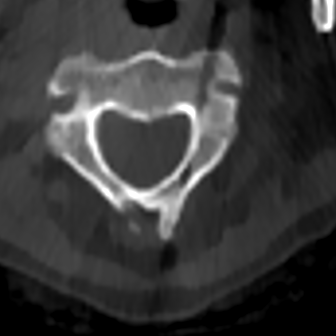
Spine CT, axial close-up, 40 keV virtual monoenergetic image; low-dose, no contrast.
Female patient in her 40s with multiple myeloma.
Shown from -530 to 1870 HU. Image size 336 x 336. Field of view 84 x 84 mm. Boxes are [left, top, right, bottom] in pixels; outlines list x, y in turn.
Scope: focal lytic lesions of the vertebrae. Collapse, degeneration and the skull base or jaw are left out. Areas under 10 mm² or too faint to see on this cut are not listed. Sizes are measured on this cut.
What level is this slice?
Level: C2.
Vertebra: [47, 52, 241, 238].
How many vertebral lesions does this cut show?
Two osteolytic lesions.
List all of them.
Osteolytic lesion, 6 x 4 mm, at [145, 60, 161, 80].
Osteolytic lesion, 12 x 4 mm, outline [208, 55, 214, 59, 214, 71, 206, 81, 206, 99, 200, 104, 195, 98, 199, 92, 203, 58].